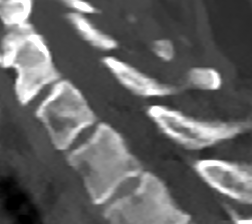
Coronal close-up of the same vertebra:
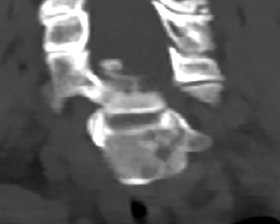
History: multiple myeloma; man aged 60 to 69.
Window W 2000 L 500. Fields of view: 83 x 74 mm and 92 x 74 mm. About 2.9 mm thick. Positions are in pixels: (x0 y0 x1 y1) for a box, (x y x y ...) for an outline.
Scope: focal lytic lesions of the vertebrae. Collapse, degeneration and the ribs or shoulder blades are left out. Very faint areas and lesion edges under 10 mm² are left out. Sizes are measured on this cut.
Spine CT, one level in sagittal and coronal reformats, virtual monoenergetic reconstruction at 40 keV; low-dose technique without contrast.
Cervical and thoracic spine.
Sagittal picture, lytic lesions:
9 by 5 mm osteolytic lesion, at (49 112 73 130). Osteolytic lesion, 6 by 4 mm, at (78 160 89 176).
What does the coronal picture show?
Osteolytic lesion, 7 by 4 mm, at (140 163 158 178). Osteolytic lesion, 13 by 6 mm, outline (179 128 184 131 183 141 174 148 169 147 170 155 166 161 160 160 155 155 158 144 169 146 171 138 178 134).
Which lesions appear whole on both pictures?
Sagittal (49 112 73 130) matches coronal (155 128 184 161).